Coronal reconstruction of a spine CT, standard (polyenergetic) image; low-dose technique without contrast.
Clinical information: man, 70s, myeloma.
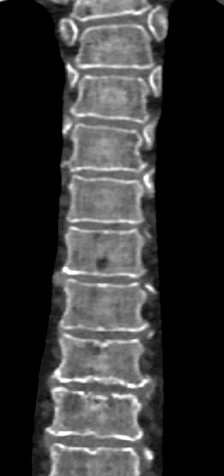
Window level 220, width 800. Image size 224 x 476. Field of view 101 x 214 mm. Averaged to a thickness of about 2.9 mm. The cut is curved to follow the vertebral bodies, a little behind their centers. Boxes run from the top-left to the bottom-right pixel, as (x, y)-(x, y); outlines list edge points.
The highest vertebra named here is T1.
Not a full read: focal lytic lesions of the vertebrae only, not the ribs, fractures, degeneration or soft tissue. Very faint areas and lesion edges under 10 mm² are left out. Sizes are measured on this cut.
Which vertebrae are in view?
The image shows T1 to T10.
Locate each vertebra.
T1: (71, 0)-(149, 21); T2: (74, 24)-(152, 69); T3: (70, 75)-(149, 122); T4: (68, 124)-(145, 172); T5: (66, 176)-(143, 223); T6: (62, 228)-(143, 277); T7: (59, 279)-(147, 331); T8: (53, 336)-(149, 387); T9: (46, 386)-(143, 441); T10: (49, 444)-(139, 475)
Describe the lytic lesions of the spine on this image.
- Osteolytic lesion, 5 mm, at (127, 134)-(136, 141).
- Osteolytic lesion, 7 mm, at (96, 256)-(108, 269).
- Osteolytic lesion, 7 mm, at (89, 342)-(99, 354).
- Osteolytic lesion, 8 mm, at (64, 396)-(80, 410).